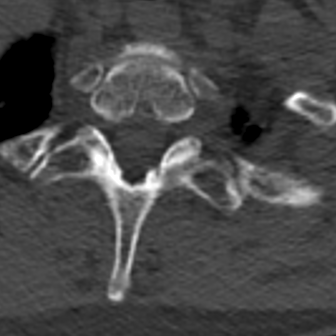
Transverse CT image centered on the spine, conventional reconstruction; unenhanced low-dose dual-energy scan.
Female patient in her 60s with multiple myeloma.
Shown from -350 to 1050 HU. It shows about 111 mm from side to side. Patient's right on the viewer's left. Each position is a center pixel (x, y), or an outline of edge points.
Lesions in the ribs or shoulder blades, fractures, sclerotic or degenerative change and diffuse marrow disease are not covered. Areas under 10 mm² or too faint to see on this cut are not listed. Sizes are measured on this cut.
The slice lies in the cervical and thoracic spine.
The slice cuts parts of C7, T1 and T2.
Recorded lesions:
| Finding | Size | Location |
|---|---|---|
| osteolytic lesion | 9 by 6 mm, about -50 HU inside | center (71, 159) |